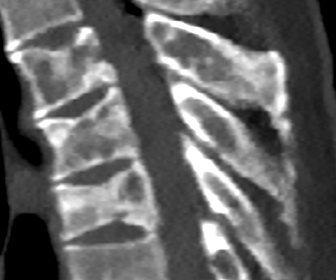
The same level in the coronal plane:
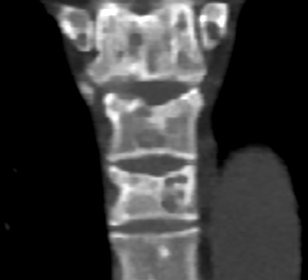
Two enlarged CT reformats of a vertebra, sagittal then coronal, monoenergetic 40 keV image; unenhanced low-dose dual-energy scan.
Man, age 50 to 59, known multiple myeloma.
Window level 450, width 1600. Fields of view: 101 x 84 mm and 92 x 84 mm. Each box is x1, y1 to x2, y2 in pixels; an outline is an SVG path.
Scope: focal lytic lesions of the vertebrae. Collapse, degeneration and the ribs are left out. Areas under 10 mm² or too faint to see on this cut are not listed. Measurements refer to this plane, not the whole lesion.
Region: thoracic spine.
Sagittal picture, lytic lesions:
- Osteolytic lesion, 1.3 x 0.8 cm, at x1=34 y1=61 x2=65 y2=102.
- Osteolytic lesion, 0.9 x 0.6 cm, at x1=70 y1=45 x2=89 y2=74.
- Osteolytic lesion, 2.2 x 1.4 cm, outline M107 103L111 104L107 116L96 122L92 128L95 133L115 141L113 152L109 156L79 157L75 165L70 166L67 160L79 156L73 151L76 143L70 139V130L84 119L94 120L102 106Z.
- Osteolytic lesion, 0.8 x 0.5 cm, at x1=125 y1=173 x2=140 y2=200.
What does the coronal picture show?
Osteolytic lesion, 0.7 x 0.4 cm, at x1=129 y1=33 x2=141 y2=54.
Osteolytic lesion, 0.7 x 0.4 cm, at x1=146 y1=49 x2=160 y2=70.
Osteolytic lesion, 0.4 x 0.3 cm, at x1=178 y1=51 x2=189 y2=63.
Osteolytic lesion, 1.5 x 1.3 cm, at x1=119 y1=107 x2=164 y2=150.
Osteolytic lesion, 0.7 x 0.5 cm, at x1=161 y1=194 x2=182 y2=212.
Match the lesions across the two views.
The lesion at x1=34 y1=61 x2=65 y2=102 (sagittal) is the one at x1=178 y1=51 x2=189 y2=63 (coronal): 9 mm front to back, 3 mm side to side, 12 mm tall.
Sagittal x1=70 y1=45 x2=89 y2=74 matches coronal x1=129 y1=33 x2=141 y2=54; AP 6 mm, transverse 4 mm, craniocaudal 9 mm.
Sagittal x1=67 y1=103 x2=115 y2=166 matches coronal x1=119 y1=107 x2=164 y2=150; AP 14 mm, transverse 14 mm, craniocaudal 19 mm.